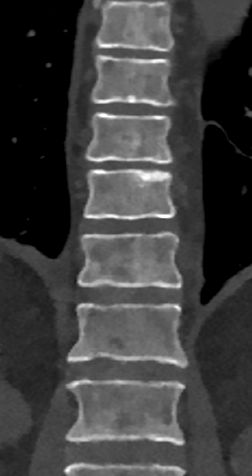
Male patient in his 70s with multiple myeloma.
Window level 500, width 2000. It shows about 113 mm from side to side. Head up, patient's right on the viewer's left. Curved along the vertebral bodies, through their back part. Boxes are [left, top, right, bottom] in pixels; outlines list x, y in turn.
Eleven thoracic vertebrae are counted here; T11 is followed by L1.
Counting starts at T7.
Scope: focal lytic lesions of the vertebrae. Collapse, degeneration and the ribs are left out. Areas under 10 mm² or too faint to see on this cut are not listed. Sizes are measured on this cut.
Spine CT, coronal reformat, 40 keV virtual monoenergetic image; non-contrast, dual-layer spectral CT.
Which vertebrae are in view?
Vertebrae in view: T7 to L3.
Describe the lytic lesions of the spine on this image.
No focal lytic lesion is marked on this image.